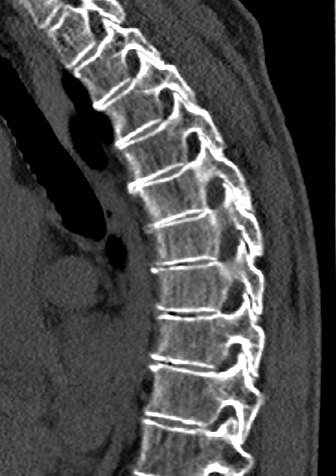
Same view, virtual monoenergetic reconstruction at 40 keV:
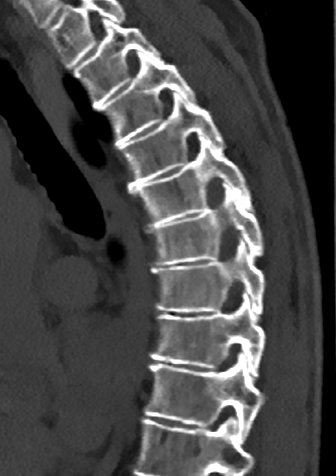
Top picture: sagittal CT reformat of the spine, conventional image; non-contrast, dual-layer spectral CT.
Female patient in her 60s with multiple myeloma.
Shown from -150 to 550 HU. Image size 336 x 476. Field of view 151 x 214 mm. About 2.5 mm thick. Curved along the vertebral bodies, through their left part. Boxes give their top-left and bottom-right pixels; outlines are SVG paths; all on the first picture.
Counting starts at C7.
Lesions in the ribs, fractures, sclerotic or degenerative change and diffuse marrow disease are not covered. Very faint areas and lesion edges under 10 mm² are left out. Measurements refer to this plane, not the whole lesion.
Vertebrae in view: C7 to T10.
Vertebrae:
C7: x1=20 y1=0 x2=61 y2=27
T1: x1=48 y1=0 x2=124 y2=67
T2: x1=74 y1=20 x2=159 y2=106
T3: x1=99 y1=52 x2=194 y2=141
T4: x1=118 y1=93 x2=223 y2=184
T5: x1=129 y1=136 x2=249 y2=225
T6: x1=152 y1=183 x2=262 y2=263
T7: x1=153 y1=242 x2=263 y2=314
T8: x1=152 y1=293 x2=264 y2=375
T9: x1=146 y1=355 x2=262 y2=441
T10: x1=134 y1=419 x2=252 y2=475
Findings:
| Finding | Size | Location |
|---|---|---|
| focal lytic lesion | 7 by 4 mm | seen as 2 separate areas, of which the first was measured, x1=61 y1=47 x2=76 y2=55 and x1=57 y1=36 x2=67 y2=47 |
| focal lytic lesion | 6 by 3 mm | x1=160 y1=431 x2=167 y2=443 |
| focal lytic lesion | 4 by 3 mm | x1=193 y1=447 x2=200 y2=455 |